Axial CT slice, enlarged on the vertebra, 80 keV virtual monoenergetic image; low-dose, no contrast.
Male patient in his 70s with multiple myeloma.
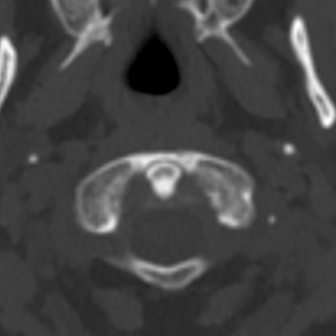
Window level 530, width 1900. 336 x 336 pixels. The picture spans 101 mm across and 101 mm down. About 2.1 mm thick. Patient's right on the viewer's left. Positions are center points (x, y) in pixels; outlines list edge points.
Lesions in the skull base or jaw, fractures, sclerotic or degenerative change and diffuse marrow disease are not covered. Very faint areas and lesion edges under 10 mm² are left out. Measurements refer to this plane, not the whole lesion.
Levels in the slice: C1 and C2.
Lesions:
No focal lytic lesion is marked on this image.